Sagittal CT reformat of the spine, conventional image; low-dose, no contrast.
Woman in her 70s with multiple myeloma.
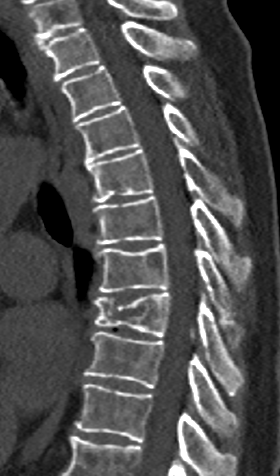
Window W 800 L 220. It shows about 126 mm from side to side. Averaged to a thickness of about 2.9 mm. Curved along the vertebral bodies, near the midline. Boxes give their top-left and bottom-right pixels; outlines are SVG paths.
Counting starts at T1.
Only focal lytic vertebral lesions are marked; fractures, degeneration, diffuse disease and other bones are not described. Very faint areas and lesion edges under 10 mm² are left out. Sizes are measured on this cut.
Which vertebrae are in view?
Levels shown: T1 to T11.
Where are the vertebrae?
T1: x1=30 y1=0 x2=176 y2=44
T2: x1=41 y1=21 x2=194 y2=80
T3: x1=62 y1=65 x2=181 y2=120
T4: x1=77 y1=105 x2=196 y2=163
T5: x1=86 y1=140 x2=243 y2=224
T6: x1=95 y1=197 x2=250 y2=286
T7: x1=99 y1=244 x2=239 y2=343
T8: x1=95 y1=294 x2=243 y2=394
T9: x1=84 y1=331 x2=237 y2=434
T10: x1=76 y1=385 x2=237 y2=475
T11: x1=62 y1=436 x2=185 y2=475
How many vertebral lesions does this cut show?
Nine focal osteolytic lesions.
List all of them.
- Focal osteolytic lesion, 8 x 6 mm, at x1=49 y1=8 x2=63 y2=22.
- Focal osteolytic lesion, 6 x 4 mm, at x1=110 y1=182 x2=121 y2=190.
- Focal osteolytic lesion, 15 x 5 mm, at x1=186 y1=161 x2=207 y2=187.
- Focal osteolytic lesion, 11 x 7 mm, at x1=147 y1=252 x2=163 y2=274.
- Focal osteolytic lesion, 15 x 5 mm, seen as 2 separate areas, of which the first was measured, x1=112 y1=306 x2=144 y2=319 and x1=140 y1=309 x2=157 y2=328.
- Focal osteolytic lesion, 6 x 3 mm, at x1=106 y1=341 x2=113 y2=353.
- Focal osteolytic lesion, 9 x 7 mm, at x1=123 y1=344 x2=141 y2=359.
- Focal osteolytic lesion, partly visible, at x1=71 y1=466 x2=85 y2=475.
- Focal osteolytic lesion, 7 x 5 mm, at x1=84 y1=453 x2=96 y2=466.